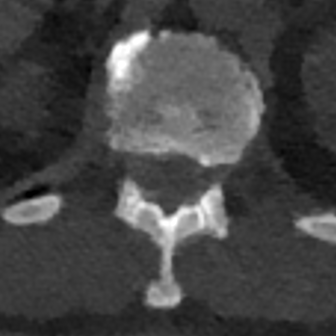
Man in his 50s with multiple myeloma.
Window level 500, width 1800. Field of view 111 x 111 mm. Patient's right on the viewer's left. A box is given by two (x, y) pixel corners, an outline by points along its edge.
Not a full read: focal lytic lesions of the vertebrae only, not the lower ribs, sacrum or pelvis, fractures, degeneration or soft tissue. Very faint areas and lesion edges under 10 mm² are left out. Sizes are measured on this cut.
Transverse CT image centered on the spine, monoenergetic 40 keV image; unenhanced low-dose dual-energy scan.
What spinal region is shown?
Thoracic and lumbar spine.
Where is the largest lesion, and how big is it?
No lytic lesion is recorded on this cut.